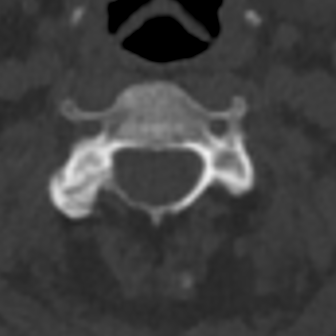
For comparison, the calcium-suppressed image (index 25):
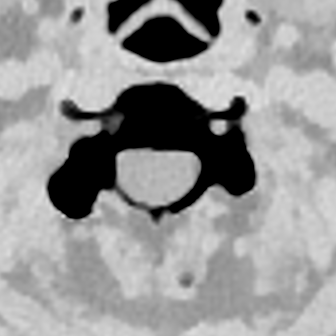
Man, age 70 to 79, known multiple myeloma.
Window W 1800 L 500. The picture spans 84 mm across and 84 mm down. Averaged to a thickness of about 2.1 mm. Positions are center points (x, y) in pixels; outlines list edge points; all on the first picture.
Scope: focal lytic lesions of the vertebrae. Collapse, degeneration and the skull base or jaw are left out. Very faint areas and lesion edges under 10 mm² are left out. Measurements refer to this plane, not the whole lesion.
Top picture: axial CT of the spine, zoomed in, conventional image; unenhanced low-dose dual-energy scan.
Cervical spine.
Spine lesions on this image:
No lytic lesion is recorded on this cut.